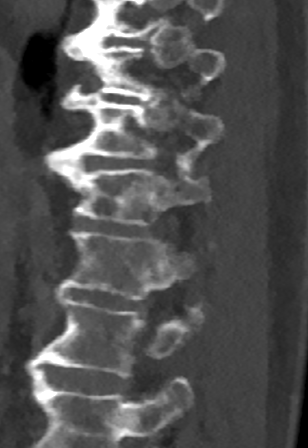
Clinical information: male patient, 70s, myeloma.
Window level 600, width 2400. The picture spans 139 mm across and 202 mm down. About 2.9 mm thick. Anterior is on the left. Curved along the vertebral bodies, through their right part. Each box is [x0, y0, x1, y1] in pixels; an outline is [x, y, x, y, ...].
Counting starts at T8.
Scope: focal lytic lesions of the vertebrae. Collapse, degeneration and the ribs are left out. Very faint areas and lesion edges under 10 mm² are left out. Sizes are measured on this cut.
Sagittal reconstruction of a spine CT, monoenergetic 40 keV image; non-contrast, dual-layer spectral CT.
Vertebrae in view: T8 to L2.
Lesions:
- Osteolytic lesion, 0.9 x 0.7 cm, at [94, 199, 112, 214].
- Osteolytic lesion, 2.0 x 1.2 cm, seen as 2 separate areas, of which the first was measured, [68, 397, 105, 431] and [72, 435, 103, 447].